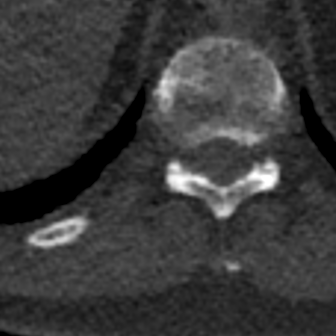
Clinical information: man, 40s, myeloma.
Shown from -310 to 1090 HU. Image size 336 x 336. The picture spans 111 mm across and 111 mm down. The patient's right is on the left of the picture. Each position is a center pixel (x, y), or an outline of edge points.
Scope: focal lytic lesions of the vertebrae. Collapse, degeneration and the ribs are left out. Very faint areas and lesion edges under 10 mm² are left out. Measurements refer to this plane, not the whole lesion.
Axial CT of the spine, zoomed in, conventional image; low-dose technique without contrast.
The slice lies in the thoracic spine.
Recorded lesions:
No lytic lesion was outlined on this cut.